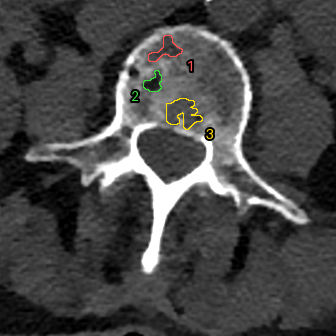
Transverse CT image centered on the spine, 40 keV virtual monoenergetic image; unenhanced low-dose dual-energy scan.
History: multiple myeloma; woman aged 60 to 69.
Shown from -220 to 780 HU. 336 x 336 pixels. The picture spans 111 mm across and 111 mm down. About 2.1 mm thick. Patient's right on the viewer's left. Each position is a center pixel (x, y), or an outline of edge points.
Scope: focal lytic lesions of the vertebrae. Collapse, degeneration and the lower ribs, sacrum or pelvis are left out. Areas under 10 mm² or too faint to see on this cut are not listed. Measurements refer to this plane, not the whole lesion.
Lumbar spine.
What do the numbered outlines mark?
1. Lytic lesion, 11 x 7 mm, outline (165, 36) (170, 36) (171, 42) (181, 50) (180, 52) (175, 55) (165, 52) (155, 60) (150, 60) (150, 54) (158, 53) (164, 47).
2. Lytic lesion, 7 x 5 mm, at center (152, 80).
3. Lytic lesion, 12 x 9 mm, at center (184, 113).